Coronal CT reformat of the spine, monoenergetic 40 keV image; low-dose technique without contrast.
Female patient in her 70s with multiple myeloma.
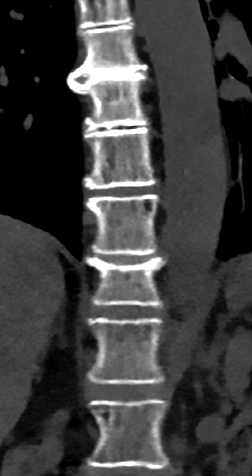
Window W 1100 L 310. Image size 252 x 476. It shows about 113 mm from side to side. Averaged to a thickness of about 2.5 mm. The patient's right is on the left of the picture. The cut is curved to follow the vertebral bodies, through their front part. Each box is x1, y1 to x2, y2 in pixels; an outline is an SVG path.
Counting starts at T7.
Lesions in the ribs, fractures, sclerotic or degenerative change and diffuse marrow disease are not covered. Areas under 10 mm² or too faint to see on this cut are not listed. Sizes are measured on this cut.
Vertebrae in view: T7 to L2.
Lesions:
- Partly shown focal lytic lesion, at x1=88 y1=0 x2=104 y2=18.
- 13 x 6 mm focal lytic lesion, in 2 parts (size of the first), x1=105 y1=142 x2=117 y2=170 and x1=103 y1=171 x2=109 y2=181.
- 6 x 4 mm focal lytic lesion, at x1=143 y1=200 x2=151 y2=211.
- 5 x 3 mm focal lytic lesion, at x1=114 y1=413 x2=121 y2=424.